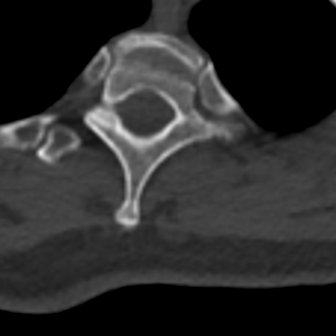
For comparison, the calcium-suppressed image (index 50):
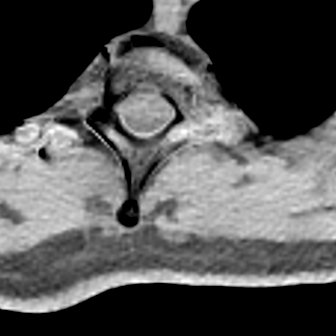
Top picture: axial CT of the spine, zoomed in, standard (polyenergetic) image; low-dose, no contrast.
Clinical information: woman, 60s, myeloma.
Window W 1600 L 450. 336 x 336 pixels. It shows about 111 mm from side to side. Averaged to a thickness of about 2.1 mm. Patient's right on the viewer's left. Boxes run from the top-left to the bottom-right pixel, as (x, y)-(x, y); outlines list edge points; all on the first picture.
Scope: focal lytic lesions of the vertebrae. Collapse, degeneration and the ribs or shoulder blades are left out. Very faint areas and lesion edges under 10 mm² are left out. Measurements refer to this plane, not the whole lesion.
The slice lies in the thoracic spine.
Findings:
No focal lytic lesion is marked on this image.